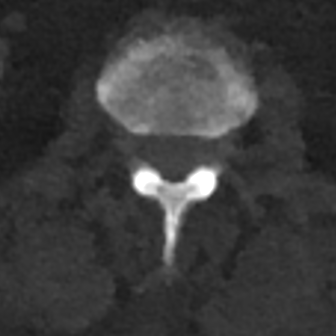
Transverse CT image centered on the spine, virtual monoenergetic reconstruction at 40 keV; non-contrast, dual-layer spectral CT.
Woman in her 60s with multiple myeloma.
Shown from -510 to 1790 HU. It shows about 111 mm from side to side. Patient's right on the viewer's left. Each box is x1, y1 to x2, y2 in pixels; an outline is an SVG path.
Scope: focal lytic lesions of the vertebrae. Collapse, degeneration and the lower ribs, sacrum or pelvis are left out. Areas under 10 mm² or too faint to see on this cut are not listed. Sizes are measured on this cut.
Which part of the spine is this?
Lumbar spine.
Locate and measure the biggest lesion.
No lytic lesion was outlined on this cut.